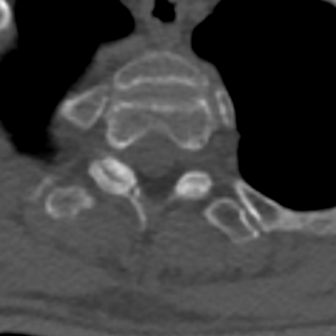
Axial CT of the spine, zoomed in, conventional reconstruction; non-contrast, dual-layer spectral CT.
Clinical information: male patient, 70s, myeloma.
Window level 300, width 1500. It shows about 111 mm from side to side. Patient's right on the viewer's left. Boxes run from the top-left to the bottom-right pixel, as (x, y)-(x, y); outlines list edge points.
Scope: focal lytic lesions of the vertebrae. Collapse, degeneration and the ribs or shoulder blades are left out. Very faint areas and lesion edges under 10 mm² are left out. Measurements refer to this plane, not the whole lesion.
Thoracic spine.
The slice cuts parts of T1, T2 and T3.
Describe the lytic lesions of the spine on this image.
No lytic lesion was outlined on this cut.